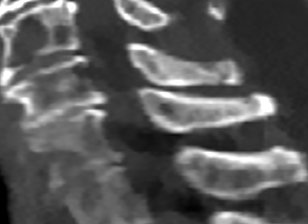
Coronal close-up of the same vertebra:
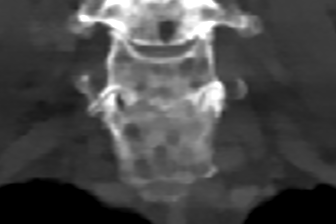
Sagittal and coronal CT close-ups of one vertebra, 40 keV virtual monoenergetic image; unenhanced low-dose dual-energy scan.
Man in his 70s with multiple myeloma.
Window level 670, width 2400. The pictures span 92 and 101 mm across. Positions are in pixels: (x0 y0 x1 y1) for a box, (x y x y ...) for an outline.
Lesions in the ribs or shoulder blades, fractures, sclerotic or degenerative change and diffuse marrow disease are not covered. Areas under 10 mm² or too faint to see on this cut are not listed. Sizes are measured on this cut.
Cervical and thoracic spine.
The pictures are centered on C7. Neighbors in view: C5, C6, T1 and T2.
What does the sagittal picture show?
16 x 9 mm osteolytic lesion, at (11 17 45 66).
5 x 4 mm osteolytic lesion, at (56 26 68 43).
12 x 6 mm osteolytic lesion, at (46 147 84 170).
9 x 5 mm osteolytic lesion, at (82 184 100 211).
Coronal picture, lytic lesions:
6 x 5 mm osteolytic lesion, at (160 21 175 40).
6 x 4 mm osteolytic lesion, at (124 124 139 139).
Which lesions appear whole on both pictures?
Sagittal (56 26 68 43) matches coronal (160 21 175 40); AP 4 mm, transverse 5 mm, craniocaudal 6 mm.